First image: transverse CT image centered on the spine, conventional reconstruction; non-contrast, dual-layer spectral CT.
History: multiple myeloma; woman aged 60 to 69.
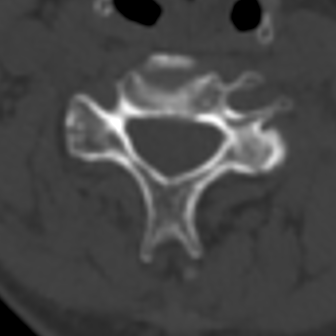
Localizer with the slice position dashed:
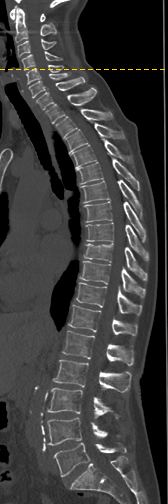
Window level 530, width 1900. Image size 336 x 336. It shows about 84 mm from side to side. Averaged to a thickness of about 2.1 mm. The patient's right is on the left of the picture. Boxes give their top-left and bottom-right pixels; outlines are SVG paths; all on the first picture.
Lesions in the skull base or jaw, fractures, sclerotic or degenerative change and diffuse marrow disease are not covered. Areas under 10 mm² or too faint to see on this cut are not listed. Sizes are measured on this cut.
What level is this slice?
The slice passes through C5.
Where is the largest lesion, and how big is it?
No lytic lesion was outlined on this cut.